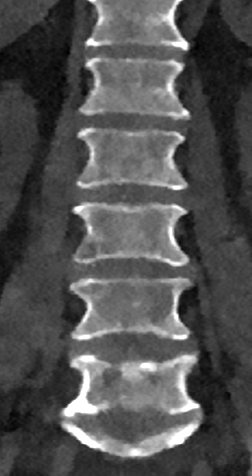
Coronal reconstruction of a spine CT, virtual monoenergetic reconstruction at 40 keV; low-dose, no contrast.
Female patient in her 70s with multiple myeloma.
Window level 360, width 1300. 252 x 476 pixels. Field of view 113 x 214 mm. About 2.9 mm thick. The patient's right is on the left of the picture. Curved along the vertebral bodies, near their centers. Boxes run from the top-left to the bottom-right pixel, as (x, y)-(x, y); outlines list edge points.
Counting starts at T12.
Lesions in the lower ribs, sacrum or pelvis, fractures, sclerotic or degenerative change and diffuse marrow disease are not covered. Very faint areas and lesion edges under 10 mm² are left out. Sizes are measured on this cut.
The image shows T12 to L5.
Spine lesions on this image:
Focal osteolytic lesion, 9 by 8 mm, at (81, 241)-(97, 257). Focal osteolytic lesion, 12 by 8 mm, at (100, 368)-(121, 389). 8 by 4 mm focal osteolytic lesion, at (148, 375)-(165, 384).
Summary: three focal osteolytic lesions. The largest measures 12 by 8 mm.